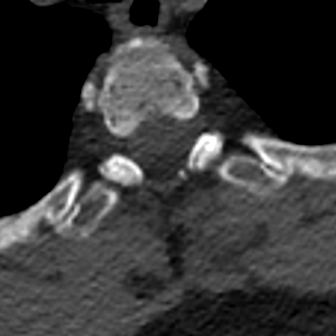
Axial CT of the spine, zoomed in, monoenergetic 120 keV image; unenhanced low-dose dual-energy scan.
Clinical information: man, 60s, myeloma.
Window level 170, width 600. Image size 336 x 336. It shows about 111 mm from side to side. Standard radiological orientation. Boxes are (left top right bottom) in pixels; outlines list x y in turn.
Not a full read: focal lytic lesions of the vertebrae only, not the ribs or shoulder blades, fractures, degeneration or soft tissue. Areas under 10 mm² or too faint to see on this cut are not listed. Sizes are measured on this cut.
Region: thoracic spine.
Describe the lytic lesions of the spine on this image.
No focal lytic lesion is marked on this image.